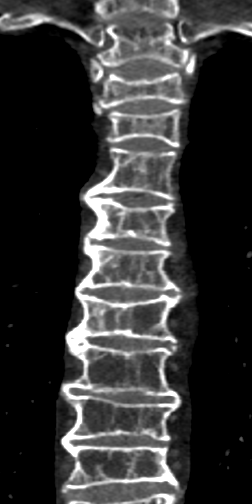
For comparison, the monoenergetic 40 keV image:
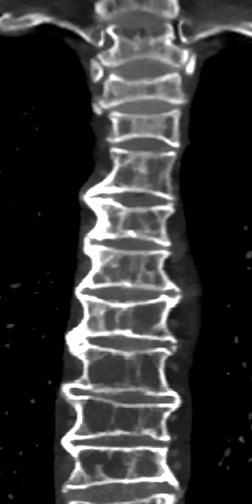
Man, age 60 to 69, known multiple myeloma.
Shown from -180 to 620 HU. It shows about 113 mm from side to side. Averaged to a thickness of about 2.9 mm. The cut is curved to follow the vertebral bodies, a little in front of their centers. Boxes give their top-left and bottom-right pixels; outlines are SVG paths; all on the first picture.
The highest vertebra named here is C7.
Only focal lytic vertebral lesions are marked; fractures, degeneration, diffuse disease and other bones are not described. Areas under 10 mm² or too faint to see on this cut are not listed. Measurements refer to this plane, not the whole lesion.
Top picture: spine CT, coronal reformat, standard (polyenergetic) image; unenhanced low-dose dual-energy scan.
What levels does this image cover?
Vertebrae in view: C7 to T11.
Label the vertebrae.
C7: x1=96 y1=0 x2=178 y2=17; T1: x1=99 y1=17 x2=187 y2=66; T2: x1=101 y1=73 x2=185 y2=107; T3: x1=108 y1=110 x2=178 y2=146; T4: x1=88 y1=147 x2=175 y2=198; T5: x1=86 y1=198 x2=172 y2=245; T6: x1=78 y1=240 x2=174 y2=289; T7: x1=68 y1=294 x2=178 y2=341; T8: x1=63 y1=340 x2=176 y2=396; T9: x1=62 y1=392 x2=178 y2=441; T10: x1=62 y1=442 x2=177 y2=488; T11: x1=69 y1=494 x2=174 y2=503
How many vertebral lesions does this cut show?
14 osteolytic lesions.
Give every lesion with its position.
6 by 4 mm osteolytic lesion, at x1=123 y1=28 x2=135 y2=37.
4 by 3 mm osteolytic lesion, at x1=147 y1=86 x2=154 y2=92.
7 by 4 mm osteolytic lesion, at x1=164 y1=82 x2=174 y2=94.
9 by 4 mm osteolytic lesion, in 2 parts (size of the first), x1=164 y1=117 x2=172 y2=137 and x1=119 y1=120 x2=130 y2=133.
10 by 8 mm osteolytic lesion, at x1=115 y1=168 x2=134 y2=185.
17 by 9 mm osteolytic lesion, at x1=146 y1=159 x2=167 y2=192.
5 by 3 mm osteolytic lesion, at x1=110 y1=215 x2=117 y2=225.
16 by 8 mm osteolytic lesion, at x1=124 y1=212 x2=158 y2=229.
11 by 9 mm osteolytic lesion, at x1=114 y1=257 x2=135 y2=278.
7 by 5 mm osteolytic lesion, in 2 parts (size of the first), x1=147 y1=257 x2=157 y2=271 and x1=154 y1=273 x2=161 y2=283.
18 by 12 mm osteolytic lesion, in 2 parts (size of the first), x1=132 y1=303 x2=164 y2=333 and x1=103 y1=310 x2=115 y2=329.
24 by 14 mm osteolytic lesion, in 2 parts (size of the first), x1=88 y1=354 x2=137 y2=385 and x1=138 y1=355 x2=159 y2=389.
25 by 14 mm osteolytic lesion, in 2 parts (size of the first), outline M88 400L109 404L115 408H135L138 411L137 422L131 431L121 428H107L104 431L93 432L84 425V407Z and x1=142 y1=408 x2=161 y2=432.
25 by 12 mm osteolytic lesion, in 2 parts (size of the first), x1=79 y1=451 x2=133 y2=478 and x1=136 y1=451 x2=157 y2=476.